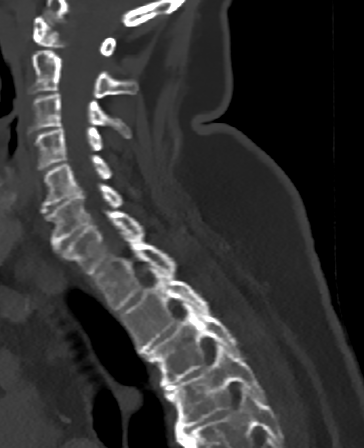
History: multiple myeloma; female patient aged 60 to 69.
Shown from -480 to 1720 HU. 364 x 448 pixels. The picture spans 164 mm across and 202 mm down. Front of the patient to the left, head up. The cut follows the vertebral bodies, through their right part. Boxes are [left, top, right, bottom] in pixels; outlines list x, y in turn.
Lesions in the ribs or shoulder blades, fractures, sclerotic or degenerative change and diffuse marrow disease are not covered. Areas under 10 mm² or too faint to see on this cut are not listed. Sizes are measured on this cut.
Spine CT, sagittal reformat, 40 keV virtual monoenergetic image; unenhanced low-dose dual-energy scan.
Vertebrae in view: C1 to T5.
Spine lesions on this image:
[{"label": "osteolytic lesion", "size": "0.8 x 0.3 cm", "location": "[38, 54, 45, 71]"},
{"label": "osteolytic lesion", "size": "0.8 x 0.6 cm", "location": "[40, 99, 54, 113]"},
{"label": "osteolytic lesion", "size": "1.0 x 0.5 cm", "location": "[63, 211, 75, 231]"},
{"label": "osteolytic lesion", "size": "1.0 x 0.9 cm", "location": "outline [169, 354, 175, 354, 176, 359, 184, 360, 182, 365, 185, 368, 181, 373, 175, 373, 171, 376, 167, 374, 166, 360]"},
{"label": "osteolytic lesion", "size": "partly visible", "location": "outline [226, 430, 244, 430, 243, 435, 245, 437, 245, 442, 241, 447, 231, 447, 225, 436]"}]